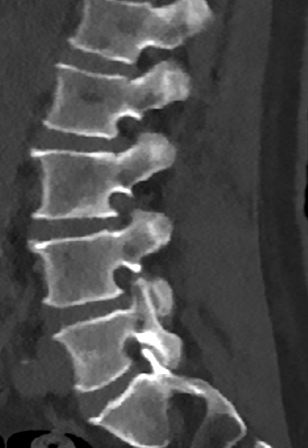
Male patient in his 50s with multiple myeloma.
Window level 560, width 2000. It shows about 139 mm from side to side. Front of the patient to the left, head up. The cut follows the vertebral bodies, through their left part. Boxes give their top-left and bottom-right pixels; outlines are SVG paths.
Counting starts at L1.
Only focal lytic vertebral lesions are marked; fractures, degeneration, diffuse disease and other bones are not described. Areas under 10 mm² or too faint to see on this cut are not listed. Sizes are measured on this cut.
Spine CT, sagittal reformat, monoenergetic 40 keV image; low-dose technique without contrast.
Levels shown: L1 to L5.
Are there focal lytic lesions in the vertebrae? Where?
[{"label": "focal osteolytic lesion", "size": "10 x 5 mm", "location": "x1=80 y1=93 x2=102 y2=103"}]